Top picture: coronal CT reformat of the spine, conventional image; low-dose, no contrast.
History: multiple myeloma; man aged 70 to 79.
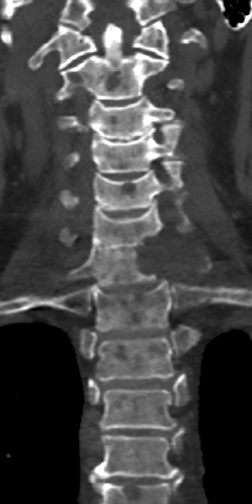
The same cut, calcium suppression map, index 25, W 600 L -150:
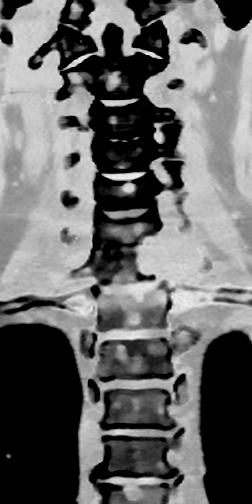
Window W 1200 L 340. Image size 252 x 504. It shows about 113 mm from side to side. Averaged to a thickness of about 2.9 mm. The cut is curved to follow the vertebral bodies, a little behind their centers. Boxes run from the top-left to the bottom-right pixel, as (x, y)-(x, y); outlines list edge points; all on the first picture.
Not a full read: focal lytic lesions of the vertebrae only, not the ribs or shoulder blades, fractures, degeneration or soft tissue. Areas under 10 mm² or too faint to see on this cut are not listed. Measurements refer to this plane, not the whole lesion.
Levels shown: C1 to T5.
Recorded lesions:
Focal lytic lesion, 7 x 4 mm, at (69, 73)-(83, 81). 10 x 6 mm focal lytic lesion, at (106, 72)-(120, 90); attenuation near 90 HU. 7 x 3 mm focal lytic lesion, at (110, 116)-(116, 130). 8 x 5 mm focal lytic lesion, at (121, 183)-(135, 194). 6 x 4 mm focal lytic lesion, at (130, 224)-(142, 235). 20 x 14 mm focal lytic lesion, at (137, 233)-(169, 274); attenuation near 20 HU. 5 x 4 mm focal lytic lesion, at (132, 313)-(140, 322). Focal lytic lesion, 7 x 4 mm, at (117, 345)-(125, 359). 9 x 6 mm focal lytic lesion, at (123, 485)-(140, 500); attenuation near 50 HU.
Total: nine focal lytic lesions. The largest measures 20 x 14 mm.